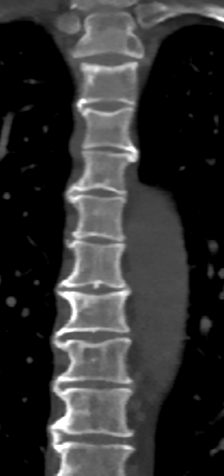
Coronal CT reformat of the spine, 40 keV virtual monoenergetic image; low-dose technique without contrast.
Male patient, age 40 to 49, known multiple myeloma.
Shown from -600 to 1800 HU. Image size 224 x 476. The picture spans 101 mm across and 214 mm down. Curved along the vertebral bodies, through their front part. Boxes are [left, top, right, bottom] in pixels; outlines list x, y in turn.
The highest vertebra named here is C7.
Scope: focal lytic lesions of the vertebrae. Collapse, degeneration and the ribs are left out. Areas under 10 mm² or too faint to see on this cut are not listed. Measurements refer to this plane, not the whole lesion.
Vertebrae in view: C7 to T10.
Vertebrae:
C7: [71, 0, 137, 9]
T1: [73, 12, 144, 57]
T2: [77, 62, 137, 105]
T3: [81, 107, 135, 150]
T4: [71, 152, 134, 192]
T5: [71, 195, 124, 240]
T6: [60, 241, 124, 286]
T7: [56, 291, 128, 335]
T8: [56, 339, 130, 383]
T9: [51, 389, 132, 436]
T10: [53, 440, 133, 475]
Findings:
[{"label": "focal lytic lesion", "size": "6 x 4 mm", "location": "[127, 38, 136, 49]"},
{"label": "focal lytic lesion", "size": "7 x 5 mm", "location": "[84, 348, 98, 358]"},
{"label": "focal lytic lesion", "size": "5 x 3 mm", "location": "[106, 348, 115, 356]"},
{"label": "focal lytic lesion", "size": "9 x 6 mm", "location": "[88, 397, 108, 411]"},
{"label": "focal lytic lesion", "size": "6 x 4 mm", "location": "[88, 416, 98, 429]"}]